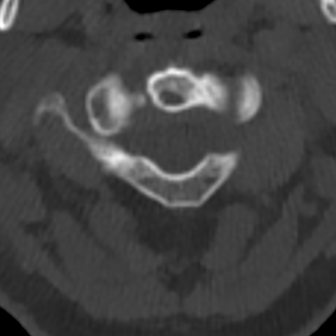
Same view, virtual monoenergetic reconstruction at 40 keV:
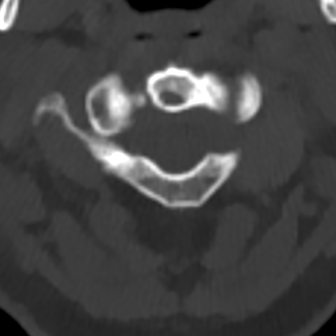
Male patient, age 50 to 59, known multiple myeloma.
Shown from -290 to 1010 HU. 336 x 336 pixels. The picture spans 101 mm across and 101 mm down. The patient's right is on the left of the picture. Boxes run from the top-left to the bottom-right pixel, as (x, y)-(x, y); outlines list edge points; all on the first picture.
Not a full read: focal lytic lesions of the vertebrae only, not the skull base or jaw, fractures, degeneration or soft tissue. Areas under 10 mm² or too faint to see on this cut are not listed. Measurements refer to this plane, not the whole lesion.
Top picture: spine CT, axial close-up, 80 keV virtual monoenergetic image; low-dose technique without contrast.
Levels in the slice: C1 and C2.
C1 lies at (36, 74)-(261, 206).
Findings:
Focal lytic lesion, 6 x 3 mm, at (162, 92)-(181, 103).
Summary: one focal lytic lesion.